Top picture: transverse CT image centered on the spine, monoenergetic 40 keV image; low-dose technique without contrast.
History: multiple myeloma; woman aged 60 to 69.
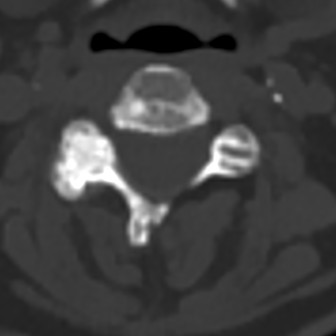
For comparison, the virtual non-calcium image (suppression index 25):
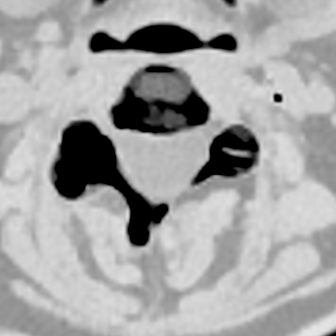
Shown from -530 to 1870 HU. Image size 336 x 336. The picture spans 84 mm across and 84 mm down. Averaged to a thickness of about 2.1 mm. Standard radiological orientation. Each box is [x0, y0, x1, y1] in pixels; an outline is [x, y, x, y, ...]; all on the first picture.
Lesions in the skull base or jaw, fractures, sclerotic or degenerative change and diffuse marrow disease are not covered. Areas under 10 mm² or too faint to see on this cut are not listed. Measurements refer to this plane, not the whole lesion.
Cervical spine.
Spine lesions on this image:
No focal lytic lesion is marked on this image.